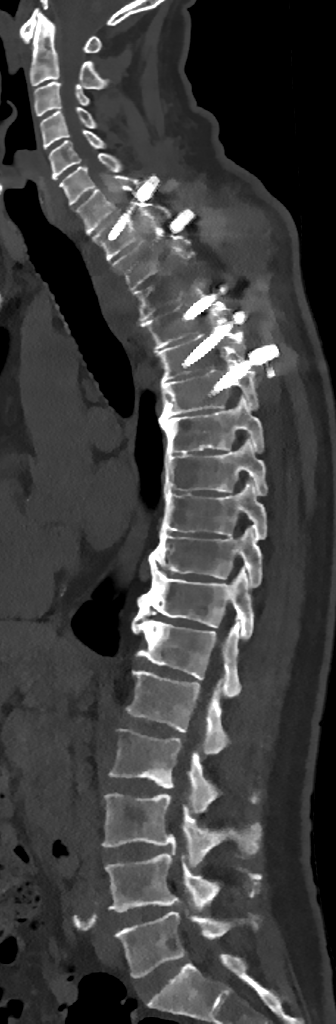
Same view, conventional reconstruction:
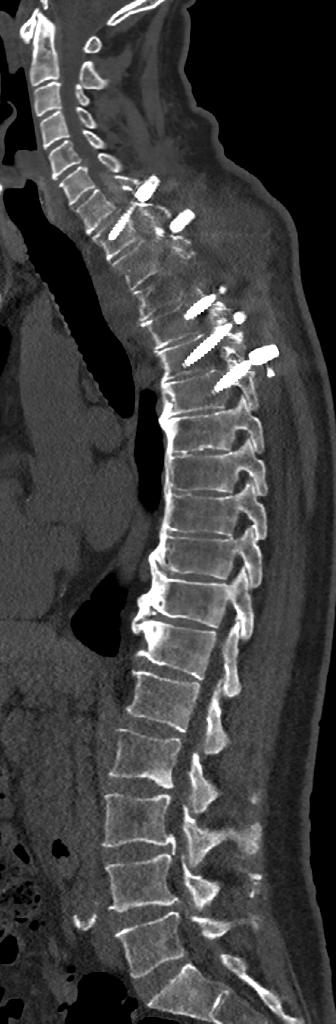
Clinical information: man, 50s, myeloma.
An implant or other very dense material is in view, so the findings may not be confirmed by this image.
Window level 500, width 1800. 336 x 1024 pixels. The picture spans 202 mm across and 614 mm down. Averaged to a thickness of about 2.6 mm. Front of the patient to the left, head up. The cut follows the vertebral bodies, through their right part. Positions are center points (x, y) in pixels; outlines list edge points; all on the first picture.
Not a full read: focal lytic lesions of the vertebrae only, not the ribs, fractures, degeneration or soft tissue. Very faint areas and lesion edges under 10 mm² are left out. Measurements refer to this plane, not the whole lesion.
Top picture: sagittal CT reformat of the spine, 40 keV virtual monoenergetic image; low-dose, no contrast.
Levels shown: C1 to L5.
Recorded lesions:
[{"label": "osteolytic lesion", "size": "8 by 4 mm", "location": "center (64, 154)"},
{"label": "osteolytic lesion", "size": "11 by 8 mm", "location": "seen as 2 separate areas, of which the first was measured, center (183, 442) and center (185, 425)"},
{"label": "osteolytic lesion", "size": "19 by 15 mm", "location": "center (186, 473)"},
{"label": "osteolytic lesion", "size": "15 by 8 mm", "location": "center (179, 511)"},
{"label": "osteolytic lesion", "size": "12 by 8 mm", "location": "center (133, 812)"},
{"label": "osteolytic lesion", "size": "7 by 6 mm", "location": "center (131, 939)"},
{"label": "osteolytic lesion", "size": "8 by 6 mm", "location": "center (170, 943)"}]